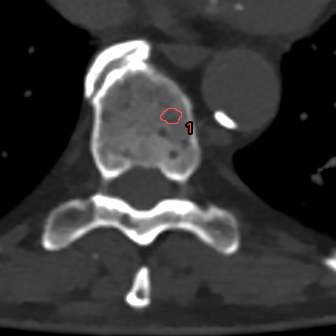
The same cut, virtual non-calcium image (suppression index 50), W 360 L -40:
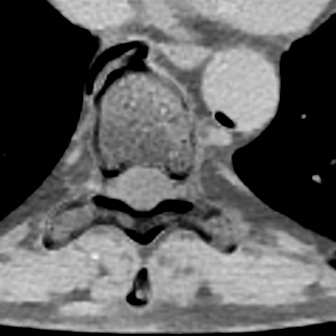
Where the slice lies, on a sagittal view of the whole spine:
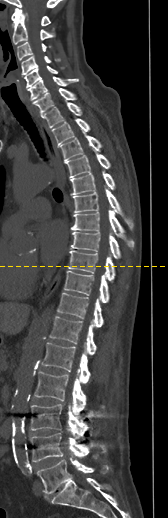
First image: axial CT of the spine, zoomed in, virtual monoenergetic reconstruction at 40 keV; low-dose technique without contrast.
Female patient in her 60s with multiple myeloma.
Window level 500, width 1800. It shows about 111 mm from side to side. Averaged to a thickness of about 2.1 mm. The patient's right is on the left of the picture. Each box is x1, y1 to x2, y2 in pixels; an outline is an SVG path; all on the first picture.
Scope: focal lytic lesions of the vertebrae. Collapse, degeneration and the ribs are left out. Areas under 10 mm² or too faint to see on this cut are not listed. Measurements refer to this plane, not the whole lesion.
The slice cuts parts of T8, T9 and T10.
T9 lies at x1=42 y1=44 x2=237 y2=252.
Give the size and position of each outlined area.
1. Focal lytic lesion, 6 by 4 mm, at x1=161 y1=109 x2=180 y2=122.